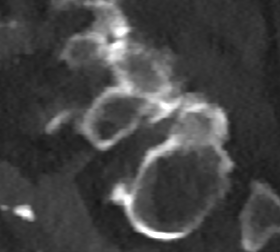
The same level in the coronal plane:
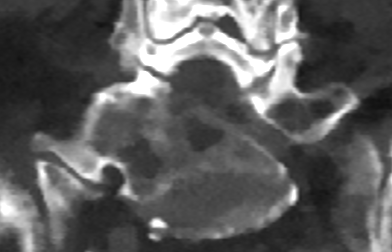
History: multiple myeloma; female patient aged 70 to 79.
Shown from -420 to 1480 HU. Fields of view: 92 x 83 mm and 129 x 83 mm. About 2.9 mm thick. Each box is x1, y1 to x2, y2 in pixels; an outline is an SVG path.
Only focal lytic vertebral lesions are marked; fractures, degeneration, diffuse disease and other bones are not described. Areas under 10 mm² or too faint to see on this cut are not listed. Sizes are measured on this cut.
Two enlarged CT reformats of a vertebra, sagittal then coronal, monoenergetic 40 keV image; non-contrast, dual-layer spectral CT.
Region: lumbar spine.
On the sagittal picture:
| Finding | Size | Location |
|---|---|---|
| lytic lesion | 16 x 9 mm | x1=98 y1=98 x2=134 y2=139 |
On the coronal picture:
| Finding | Size | Location |
|---|---|---|
| lytic lesion | 14 x 9 mm | x1=121 y1=139 x2=160 y2=177 |
| lytic lesion | 14 x 10 mm | x1=184 y1=119 x2=224 y2=150 |
| lytic lesion | 20 x 10 mm | x1=274 y1=99 x2=333 y2=130 |
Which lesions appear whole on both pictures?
Sagittal x1=98 y1=98 x2=134 y2=139 matches coronal x1=274 y1=99 x2=333 y2=130.